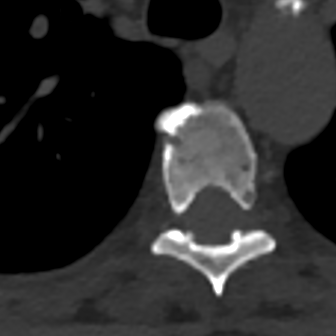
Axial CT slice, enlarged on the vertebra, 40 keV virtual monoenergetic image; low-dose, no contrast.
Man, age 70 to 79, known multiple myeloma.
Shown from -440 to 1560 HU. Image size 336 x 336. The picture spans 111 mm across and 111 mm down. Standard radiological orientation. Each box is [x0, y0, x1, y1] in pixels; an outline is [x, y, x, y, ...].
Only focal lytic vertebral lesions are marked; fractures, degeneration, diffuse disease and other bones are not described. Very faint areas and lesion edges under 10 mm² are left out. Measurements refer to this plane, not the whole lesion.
Thoracic spine.
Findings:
5 mm focal osteolytic lesion, at [169, 136, 181, 144].
4 mm focal osteolytic lesion, at [243, 192, 254, 203].